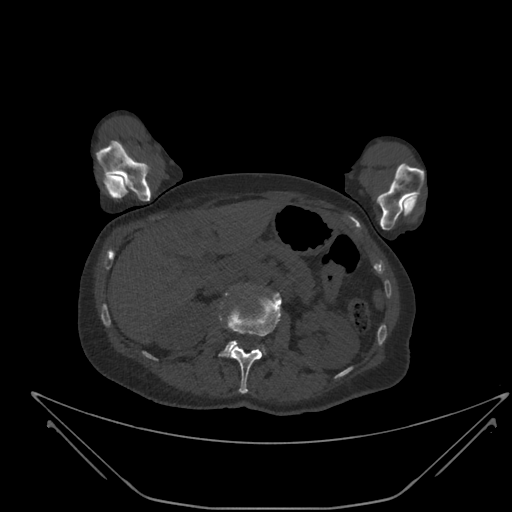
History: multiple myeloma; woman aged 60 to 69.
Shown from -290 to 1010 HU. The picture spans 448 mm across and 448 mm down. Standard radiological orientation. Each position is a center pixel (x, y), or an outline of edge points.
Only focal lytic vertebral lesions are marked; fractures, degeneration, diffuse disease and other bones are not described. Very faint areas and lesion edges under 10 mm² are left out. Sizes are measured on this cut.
Axial CT slice of the trunk, standard (polyenergetic) image; non-contrast, dual-layer spectral CT.
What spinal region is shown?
The slice lies in the lumbar spine.
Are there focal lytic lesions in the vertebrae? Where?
No lytic lesion is recorded on this cut.